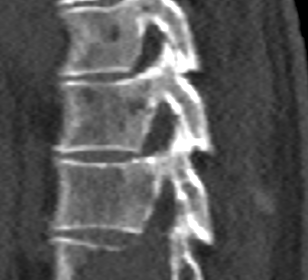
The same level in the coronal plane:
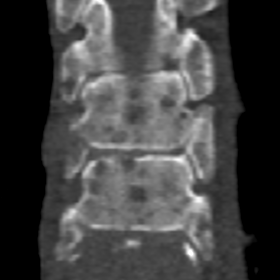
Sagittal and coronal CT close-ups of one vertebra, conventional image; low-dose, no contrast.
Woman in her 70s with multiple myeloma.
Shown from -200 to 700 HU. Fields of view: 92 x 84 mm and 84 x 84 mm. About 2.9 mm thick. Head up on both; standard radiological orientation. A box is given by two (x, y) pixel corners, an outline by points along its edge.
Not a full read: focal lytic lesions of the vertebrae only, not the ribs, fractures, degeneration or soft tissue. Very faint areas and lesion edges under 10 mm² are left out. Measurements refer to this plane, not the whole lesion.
Region: thoracic spine.
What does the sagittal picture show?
Osteolytic lesion, 5 by 4 mm, at (129, 99)-(144, 113). Osteolytic lesion, partly shown, outline (140, 243) (167, 244) (167, 279) (74, 279) (76, 268) (86, 260) (87, 252) (98, 249) (117, 251); mean about 40 HU.
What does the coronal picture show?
5 by 4 mm osteolytic lesion, at (160, 97)-(175, 109). Partly shown osteolytic lesion, outline (89, 241) (110, 241) (116, 250) (134, 249) (145, 241) (178, 241) (192, 274) (187, 279) (143, 276) (84, 279) (79, 274) (76, 250); mean about 40 HU.
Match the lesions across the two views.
Sagittal (129, 99)-(144, 113) matches coronal (160, 97)-(175, 109); AP 5 mm, transverse 5 mm, craniocaudal 4 mm.